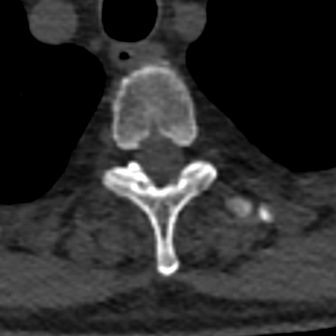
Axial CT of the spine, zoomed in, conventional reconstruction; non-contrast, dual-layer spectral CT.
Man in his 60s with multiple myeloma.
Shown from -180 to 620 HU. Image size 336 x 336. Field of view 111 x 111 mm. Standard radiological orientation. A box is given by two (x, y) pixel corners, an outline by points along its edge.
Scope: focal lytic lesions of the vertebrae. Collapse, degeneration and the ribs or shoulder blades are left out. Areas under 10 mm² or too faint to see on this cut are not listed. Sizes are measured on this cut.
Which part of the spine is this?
Thoracic spine.
The vertebra's cross-section is at (102, 67)-(215, 274).
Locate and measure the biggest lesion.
No focal lytic lesion is marked on this image.